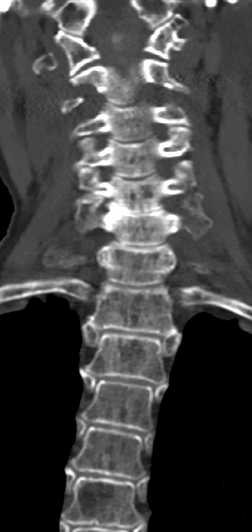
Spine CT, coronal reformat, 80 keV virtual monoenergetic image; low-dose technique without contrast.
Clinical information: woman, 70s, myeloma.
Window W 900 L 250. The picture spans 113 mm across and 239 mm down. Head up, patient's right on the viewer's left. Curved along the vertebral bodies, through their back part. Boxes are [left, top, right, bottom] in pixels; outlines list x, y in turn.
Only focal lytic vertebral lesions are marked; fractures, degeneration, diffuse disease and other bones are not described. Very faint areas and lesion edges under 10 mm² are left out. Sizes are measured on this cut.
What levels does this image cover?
The image shows C1 to T6.
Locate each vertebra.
C1: [32, 14, 187, 75]
C2: [62, 59, 189, 112]
C3: [71, 103, 190, 139]
C4: [73, 127, 190, 176]
C5: [78, 161, 196, 212]
C6: [74, 193, 211, 246]
C7: [45, 241, 209, 284]
T1: [93, 284, 172, 334]
T2: [89, 334, 165, 382]
T3: [84, 380, 152, 431]
T4: [73, 427, 143, 478]
T5: [65, 476, 139, 527]
T6: [72, 528, 126, 531]
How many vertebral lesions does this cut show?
Three lytic lesions.
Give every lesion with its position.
- 4 mm lytic lesion, at [131, 314, 137, 323].
- 13 mm lytic lesion, at [118, 341, 145, 365].
- 16 mm lytic lesion, at [80, 483, 108, 513].